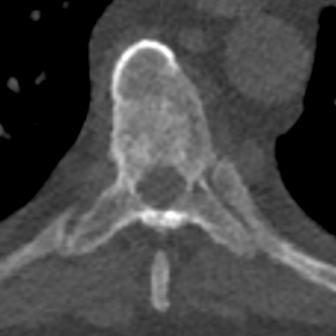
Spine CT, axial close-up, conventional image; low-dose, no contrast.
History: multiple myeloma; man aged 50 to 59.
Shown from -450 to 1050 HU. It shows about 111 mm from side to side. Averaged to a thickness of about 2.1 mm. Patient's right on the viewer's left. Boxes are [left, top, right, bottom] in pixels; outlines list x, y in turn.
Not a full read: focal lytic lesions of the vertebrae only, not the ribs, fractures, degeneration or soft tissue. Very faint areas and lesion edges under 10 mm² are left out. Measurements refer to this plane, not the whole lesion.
Region: thoracic spine.
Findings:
| Finding | Size | Location |
|---|---|---|
| osteolytic lesion | 8 by 5 mm | [143, 72, 159, 95] |